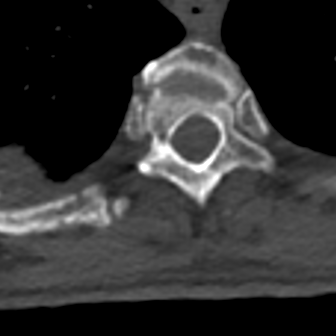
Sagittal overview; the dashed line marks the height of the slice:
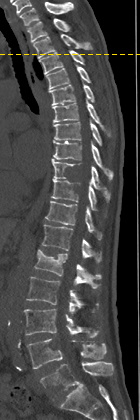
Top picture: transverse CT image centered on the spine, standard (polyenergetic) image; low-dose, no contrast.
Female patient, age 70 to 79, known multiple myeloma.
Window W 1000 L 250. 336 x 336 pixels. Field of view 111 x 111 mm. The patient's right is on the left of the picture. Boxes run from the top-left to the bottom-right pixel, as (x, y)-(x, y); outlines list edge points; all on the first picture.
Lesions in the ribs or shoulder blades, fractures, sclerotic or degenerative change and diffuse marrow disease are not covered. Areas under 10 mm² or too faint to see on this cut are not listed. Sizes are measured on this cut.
Levels in the slice: T2 and T3.
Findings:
[{"label": "osteolytic lesion", "size": "10 x 5 mm", "location": "outline (190, 49) (211, 52) (215, 61) (207, 65) (192, 60) (186, 55)"}]